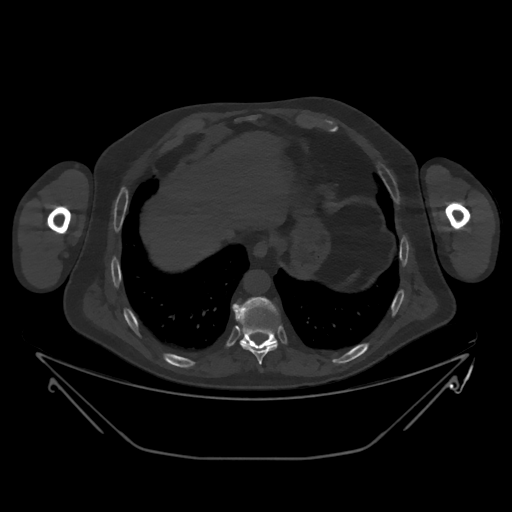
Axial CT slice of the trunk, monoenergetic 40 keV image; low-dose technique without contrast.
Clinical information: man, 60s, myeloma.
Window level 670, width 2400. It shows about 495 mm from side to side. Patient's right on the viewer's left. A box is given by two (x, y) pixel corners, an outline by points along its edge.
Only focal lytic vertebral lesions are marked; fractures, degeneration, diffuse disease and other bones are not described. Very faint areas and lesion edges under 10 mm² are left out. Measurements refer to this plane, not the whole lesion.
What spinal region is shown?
The slice lies in the thoracic spine.
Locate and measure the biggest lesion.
No lytic lesion was outlined on this cut.